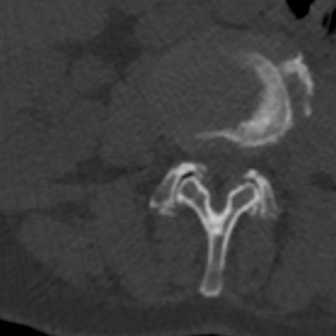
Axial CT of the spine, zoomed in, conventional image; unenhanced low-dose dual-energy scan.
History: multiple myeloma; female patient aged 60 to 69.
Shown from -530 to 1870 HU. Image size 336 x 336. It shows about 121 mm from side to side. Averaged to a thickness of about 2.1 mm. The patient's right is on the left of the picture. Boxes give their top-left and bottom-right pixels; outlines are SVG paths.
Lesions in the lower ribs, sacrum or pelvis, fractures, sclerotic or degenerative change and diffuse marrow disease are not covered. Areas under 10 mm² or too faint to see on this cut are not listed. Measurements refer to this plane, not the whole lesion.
Region: lumbar spine.
Vertebra: x1=176 y1=54 x2=312 y2=296.
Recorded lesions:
No focal lytic lesion is marked on this image.